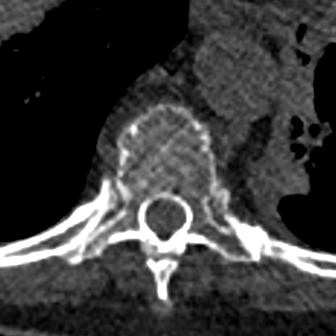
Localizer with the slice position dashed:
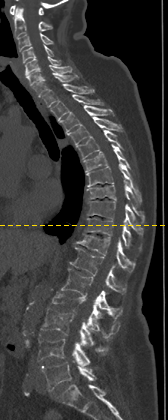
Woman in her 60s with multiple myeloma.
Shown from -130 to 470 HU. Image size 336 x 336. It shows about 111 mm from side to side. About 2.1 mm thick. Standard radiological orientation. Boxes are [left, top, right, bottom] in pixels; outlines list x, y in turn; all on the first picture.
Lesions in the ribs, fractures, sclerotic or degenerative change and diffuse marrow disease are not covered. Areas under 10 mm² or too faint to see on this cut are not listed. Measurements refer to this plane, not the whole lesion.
First image: transverse CT image centered on the spine, standard (polyenergetic) image; low-dose technique without contrast.
Levels in the slice: T9 and T10.
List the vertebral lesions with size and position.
Focal osteolytic lesion, 5 x 3 mm, at [172, 114, 186, 126]. 15 x 7 mm focal osteolytic lesion, outline [205, 169, 209, 170, 209, 181, 206, 184, 206, 192, 200, 200, 200, 210, 194, 211, 184, 196, 196, 197, 198, 195, 196, 178].
Total: two focal osteolytic lesions. The largest measures 15 x 7 mm.